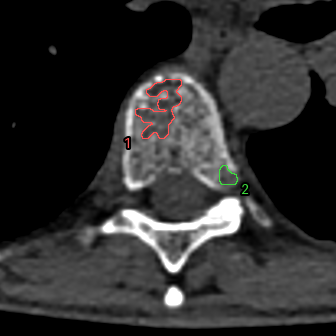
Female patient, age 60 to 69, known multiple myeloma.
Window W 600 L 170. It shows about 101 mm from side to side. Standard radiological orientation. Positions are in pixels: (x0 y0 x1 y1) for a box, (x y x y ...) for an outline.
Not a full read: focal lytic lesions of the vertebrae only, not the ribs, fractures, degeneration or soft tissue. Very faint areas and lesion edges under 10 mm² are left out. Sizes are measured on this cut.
Axial CT slice, enlarged on the vertebra, standard (polyenergetic) image; non-contrast, dual-layer spectral CT.
Region: thoracic spine.
The slice passes through T7.
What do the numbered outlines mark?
1. 2.0 x 1.1 cm focal lytic lesion, outline (166 80 180 81 175 90 180 100 170 109 173 117 167 124 167 133 160 137 153 131 147 137 143 137 143 132 153 123 144 121 136 110 165 112 167 110 160 108 158 103 159 100 168 97 168 91 163 89 156 95 150 95 147 90).
2. 0.6 x 0.5 cm focal lytic lesion, at (220 166 236 183).